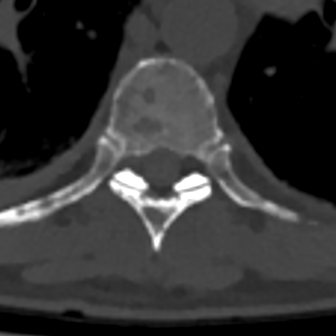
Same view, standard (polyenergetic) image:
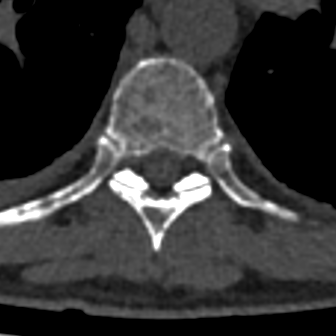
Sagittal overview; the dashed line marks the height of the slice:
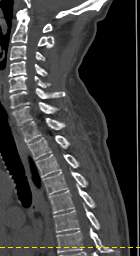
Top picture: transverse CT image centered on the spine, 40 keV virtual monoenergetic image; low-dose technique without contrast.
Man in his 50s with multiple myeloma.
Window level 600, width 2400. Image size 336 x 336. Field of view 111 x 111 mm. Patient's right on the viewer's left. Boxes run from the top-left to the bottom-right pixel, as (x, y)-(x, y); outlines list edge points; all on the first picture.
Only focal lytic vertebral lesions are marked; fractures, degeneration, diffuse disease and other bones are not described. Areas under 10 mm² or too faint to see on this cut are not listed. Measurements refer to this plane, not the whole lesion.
Levels in the slice: T7 and T8.
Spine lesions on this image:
15 by 9 mm lytic lesion, outline (129, 86) (133, 86) (138, 91) (153, 89) (154, 100) (147, 102) (140, 93) (134, 94) (127, 102) (127, 116) (121, 120) (119, 99) (122, 90). Lytic lesion, 9 by 5 mm, at (134, 118)-(160, 132).
Total: two lytic lesions. The largest measures 15 by 9 mm.